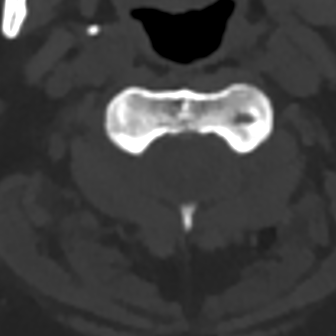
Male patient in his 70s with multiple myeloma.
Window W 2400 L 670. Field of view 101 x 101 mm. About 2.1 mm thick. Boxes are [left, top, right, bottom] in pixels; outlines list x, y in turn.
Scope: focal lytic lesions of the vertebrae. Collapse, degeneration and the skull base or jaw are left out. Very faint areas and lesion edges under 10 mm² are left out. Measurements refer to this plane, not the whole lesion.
Transverse CT image centered on the spine, virtual monoenergetic reconstruction at 40 keV; low-dose technique without contrast.
This is C2.
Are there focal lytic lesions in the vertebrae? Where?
No lytic lesion was outlined on this cut.